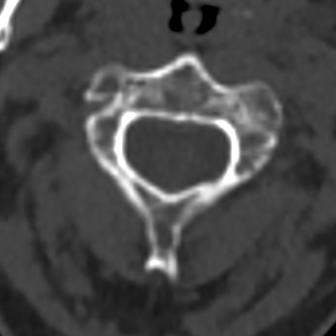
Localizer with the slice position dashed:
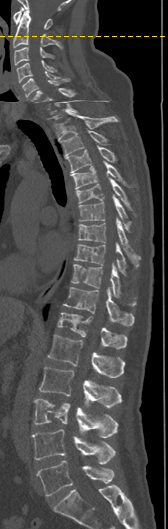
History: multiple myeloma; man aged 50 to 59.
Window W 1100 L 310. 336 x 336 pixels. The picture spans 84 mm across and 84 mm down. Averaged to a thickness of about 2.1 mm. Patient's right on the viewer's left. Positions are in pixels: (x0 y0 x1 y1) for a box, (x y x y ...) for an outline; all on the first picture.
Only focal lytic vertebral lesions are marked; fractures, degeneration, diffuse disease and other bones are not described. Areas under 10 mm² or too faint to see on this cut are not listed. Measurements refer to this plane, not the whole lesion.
First image: axial CT of the spine, zoomed in, conventional reconstruction; low-dose, no contrast.
This is C2.
C2 lies at (84 54 281 275).
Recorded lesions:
0.5 x 0.4 cm focal osteolytic lesion, at (99 77 117 92). Focal osteolytic lesion, 0.6 x 0.4 cm, at (99 118 117 138). Focal osteolytic lesion, 1.2 x 1.0 cm, outline (185 67 191 71 191 78 177 86 181 96 189 103 198 100 200 95 194 91 198 85 205 85 210 95 186 111 170 111 162 102 165 91 172 87 177 71); mean about 80 HU. Focal osteolytic lesion, 0.5 x 0.4 cm, at (243 132 262 146). Focal osteolytic lesion, 0.9 x 0.4 cm, outline (257 89 265 90 277 114 275 119 251 98).
In all, five focal osteolytic lesions on this image. The largest measures 1.2 x 1.0 cm.